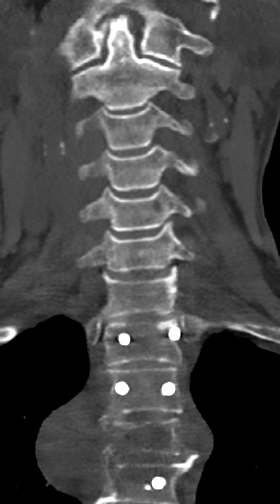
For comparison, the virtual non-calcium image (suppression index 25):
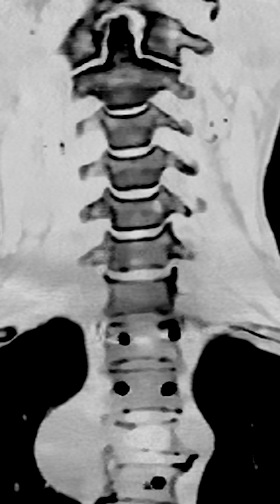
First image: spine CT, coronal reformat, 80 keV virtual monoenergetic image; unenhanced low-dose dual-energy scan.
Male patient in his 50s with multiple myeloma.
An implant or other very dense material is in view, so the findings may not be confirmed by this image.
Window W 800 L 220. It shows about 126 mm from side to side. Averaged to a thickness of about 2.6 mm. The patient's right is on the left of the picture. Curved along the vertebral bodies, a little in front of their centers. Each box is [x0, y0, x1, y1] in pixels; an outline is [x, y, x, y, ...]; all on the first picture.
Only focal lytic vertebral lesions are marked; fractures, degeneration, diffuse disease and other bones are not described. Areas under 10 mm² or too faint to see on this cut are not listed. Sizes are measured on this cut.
Levels shown: C1 to T4.
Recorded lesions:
- 5 mm osteolytic lesion, at [153, 201, 160, 211].